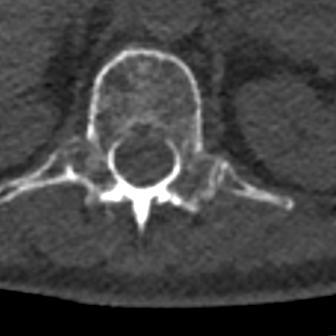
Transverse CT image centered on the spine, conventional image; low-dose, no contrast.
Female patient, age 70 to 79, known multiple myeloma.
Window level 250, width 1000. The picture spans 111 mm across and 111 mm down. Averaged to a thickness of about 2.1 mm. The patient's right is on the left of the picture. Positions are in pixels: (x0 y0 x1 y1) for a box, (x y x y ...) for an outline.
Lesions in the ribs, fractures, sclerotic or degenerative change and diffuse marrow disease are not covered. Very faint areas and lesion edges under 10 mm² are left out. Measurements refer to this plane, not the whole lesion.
Thoracic spine.
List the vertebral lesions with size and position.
Focal lytic lesion, 13 x 5 mm, outline (104 110 110 114 113 138 110 144 102 149 97 117).
Focal lytic lesion, 10 x 6 mm, outline (111 70 122 72 133 88 130 91 121 91 111 85 106 85 105 78).